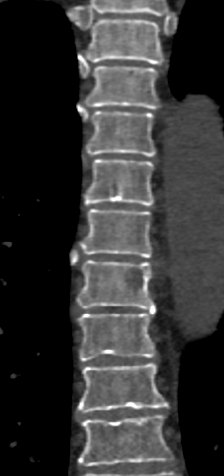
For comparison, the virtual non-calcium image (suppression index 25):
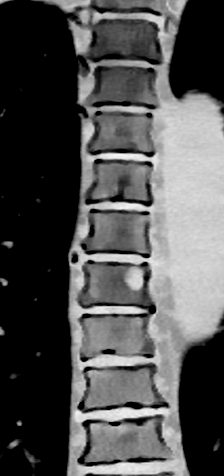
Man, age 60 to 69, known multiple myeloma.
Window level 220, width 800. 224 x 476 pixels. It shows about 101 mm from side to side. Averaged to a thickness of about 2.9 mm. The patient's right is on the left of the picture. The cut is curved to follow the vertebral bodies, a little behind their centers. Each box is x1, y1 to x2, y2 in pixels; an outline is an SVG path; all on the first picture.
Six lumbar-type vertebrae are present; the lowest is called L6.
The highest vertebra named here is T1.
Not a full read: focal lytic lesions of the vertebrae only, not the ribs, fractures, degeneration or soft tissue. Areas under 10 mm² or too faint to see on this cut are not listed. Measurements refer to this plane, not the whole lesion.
First image: spine CT, coronal reformat, conventional image; low-dose, no contrast.
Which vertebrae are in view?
Vertebrae in view: T1 to T10.
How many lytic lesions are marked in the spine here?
Three osteolytic lesions.
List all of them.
- Osteolytic lesion, 4 x 4 mm, at x1=100 y1=188 x2=108 y2=196.
- Osteolytic lesion, 5 x 3 mm, at x1=90 y1=289 x2=97 y2=298.
- Osteolytic lesion, 10 x 7 mm, at x1=127 y1=270 x2=142 y2=289.